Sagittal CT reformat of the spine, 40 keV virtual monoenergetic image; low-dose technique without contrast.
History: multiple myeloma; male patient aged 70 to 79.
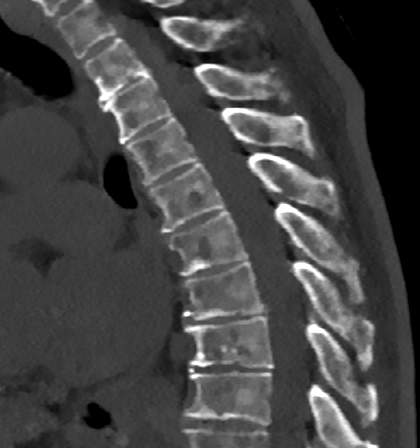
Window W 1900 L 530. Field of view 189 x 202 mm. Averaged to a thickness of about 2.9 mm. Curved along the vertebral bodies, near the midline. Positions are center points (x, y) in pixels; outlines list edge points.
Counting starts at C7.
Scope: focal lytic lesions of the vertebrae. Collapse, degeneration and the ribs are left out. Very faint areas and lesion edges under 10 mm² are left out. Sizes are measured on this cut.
Levels shown: C7 to T10.
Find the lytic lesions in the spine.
| Finding | Size | Location |
|---|---|---|
| focal lytic lesion | 6 by 4 mm | center (79, 45) |
| focal lytic lesion | 12 by 4 mm | center (126, 63) |
| focal lytic lesion | 7 by 4 mm | center (131, 120) |
| focal lytic lesion | 10 by 4 mm | center (148, 150) |
| focal lytic lesion | 8 by 4 mm | center (175, 208) |
| focal lytic lesion | 8 by 7 mm | center (197, 199) |
| focal lytic lesion | 5 by 4 mm | center (179, 242) |
| focal lytic lesion | 10 by 6 mm | center (204, 248) |
| focal lytic lesion | 13 by 7 mm | center (212, 345) |
| focal lytic lesion | partly visible | center (242, 441) |